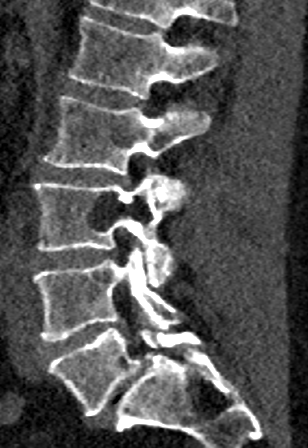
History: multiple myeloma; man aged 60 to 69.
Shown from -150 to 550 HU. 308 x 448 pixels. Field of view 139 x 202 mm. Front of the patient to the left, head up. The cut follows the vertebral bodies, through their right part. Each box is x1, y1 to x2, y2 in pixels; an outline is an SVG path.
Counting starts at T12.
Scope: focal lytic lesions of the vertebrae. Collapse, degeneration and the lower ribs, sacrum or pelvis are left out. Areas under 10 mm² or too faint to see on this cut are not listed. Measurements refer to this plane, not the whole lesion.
Sagittal CT reformat of the spine, standard (polyenergetic) image; non-contrast, dual-layer spectral CT.
Levels shown: T12 to L5.
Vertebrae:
T12: x1=90 y1=0 x2=237 y2=28
L1: x1=69 y1=16 x2=222 y2=98
L2: x1=45 y1=97 x2=211 y2=173
L3: x1=34 y1=174 x2=176 y2=285
L4: x1=34 y1=248 x2=183 y2=340
L5: x1=49 y1=328 x2=155 y2=415
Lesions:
[{"label": "osteolytic lesion", "size": "5 mm", "location": "x1=114 y1=54 x2=124 y2=62"},
{"label": "osteolytic lesion", "size": "28 mm", "location": "outline M104 193H115L116 200L125 207L132 204L136 196H139L148 208L150 219L148 221L139 220L131 215L124 214L119 215L104 230L94 229L90 225L93 219L91 213L95 203L101 201L100 196Z", "density": "mean about -40 HU"}]